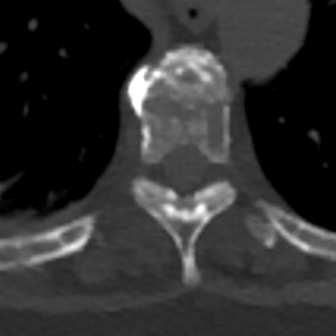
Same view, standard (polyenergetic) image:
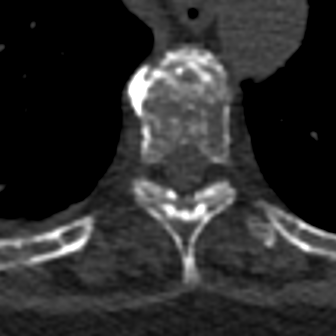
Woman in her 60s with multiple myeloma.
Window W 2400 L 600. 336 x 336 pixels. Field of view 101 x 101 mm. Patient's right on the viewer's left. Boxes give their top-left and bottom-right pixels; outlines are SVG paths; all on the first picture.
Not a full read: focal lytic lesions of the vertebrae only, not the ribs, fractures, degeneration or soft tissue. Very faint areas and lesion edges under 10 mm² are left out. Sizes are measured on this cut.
Top picture: axial CT of the spine, zoomed in, 40 keV virtual monoenergetic image; low-dose technique without contrast.
Region: thoracic spine.
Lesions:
Osteolytic lesion, 1.4 x 0.5 cm, seen as 2 separate areas, of which the first was measured, x1=205 y1=101 x2=222 y2=146 and x1=164 y1=103 x2=192 y2=120.